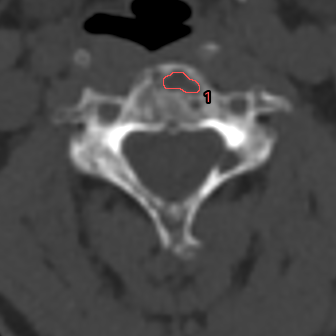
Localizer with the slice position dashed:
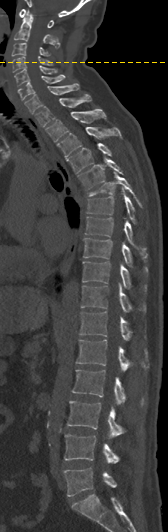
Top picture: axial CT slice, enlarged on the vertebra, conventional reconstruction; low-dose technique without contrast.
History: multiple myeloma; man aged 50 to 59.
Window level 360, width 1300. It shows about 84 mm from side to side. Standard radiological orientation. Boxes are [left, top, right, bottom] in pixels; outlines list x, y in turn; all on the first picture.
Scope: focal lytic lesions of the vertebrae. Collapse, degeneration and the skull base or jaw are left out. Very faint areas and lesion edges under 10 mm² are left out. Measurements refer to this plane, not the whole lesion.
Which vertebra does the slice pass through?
The slice passes through C4.
The vertebra's cross-section is at [55, 65, 291, 255].
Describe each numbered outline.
1. 9 mm focal lytic lesion, at [164, 73, 198, 91].